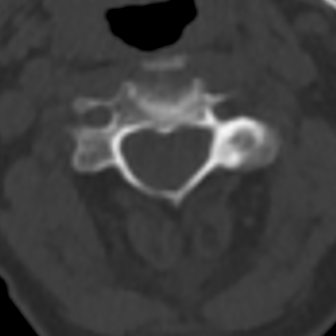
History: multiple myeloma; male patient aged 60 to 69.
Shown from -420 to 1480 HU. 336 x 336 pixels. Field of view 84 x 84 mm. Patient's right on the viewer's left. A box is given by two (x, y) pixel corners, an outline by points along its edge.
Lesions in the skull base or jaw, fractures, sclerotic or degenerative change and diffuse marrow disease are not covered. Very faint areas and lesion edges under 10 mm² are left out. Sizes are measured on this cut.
Spine CT, axial close-up, conventional reconstruction; non-contrast, dual-layer spectral CT.
The slice lies in the cervical spine.
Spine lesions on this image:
No lytic lesion is recorded on this cut.